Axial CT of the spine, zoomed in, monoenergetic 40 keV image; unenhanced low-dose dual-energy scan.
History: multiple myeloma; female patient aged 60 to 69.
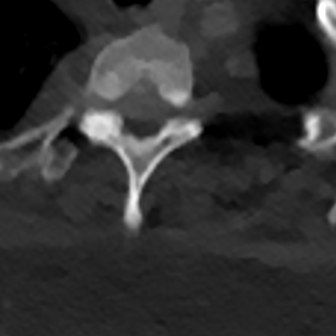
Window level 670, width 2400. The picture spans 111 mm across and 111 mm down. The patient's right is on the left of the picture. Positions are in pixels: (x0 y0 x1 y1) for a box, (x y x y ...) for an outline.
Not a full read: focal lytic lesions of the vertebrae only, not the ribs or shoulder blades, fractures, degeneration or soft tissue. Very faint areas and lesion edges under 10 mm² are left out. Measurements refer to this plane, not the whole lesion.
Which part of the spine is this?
Region: thoracic spine.
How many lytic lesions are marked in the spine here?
No focal lytic lesion is marked on this image.